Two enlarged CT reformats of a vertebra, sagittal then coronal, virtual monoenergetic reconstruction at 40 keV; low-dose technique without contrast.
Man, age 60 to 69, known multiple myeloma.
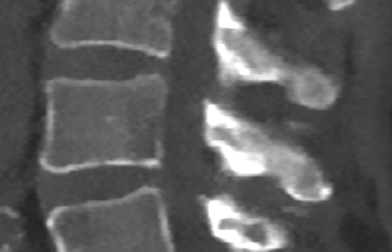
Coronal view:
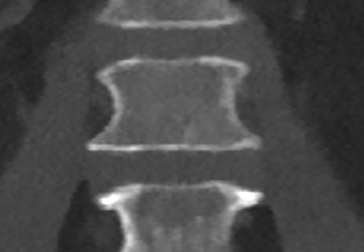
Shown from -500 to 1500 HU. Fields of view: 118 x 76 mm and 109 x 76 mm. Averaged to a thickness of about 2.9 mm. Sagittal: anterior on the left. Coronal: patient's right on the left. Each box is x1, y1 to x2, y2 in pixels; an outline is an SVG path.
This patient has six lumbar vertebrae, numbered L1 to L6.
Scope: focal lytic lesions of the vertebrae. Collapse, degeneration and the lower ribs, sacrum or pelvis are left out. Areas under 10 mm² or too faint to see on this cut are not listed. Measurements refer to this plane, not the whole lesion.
Lumbar spine.
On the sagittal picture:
No lytic lesion was outlined on this cut.
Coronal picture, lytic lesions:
No lytic lesion is recorded on this cut.